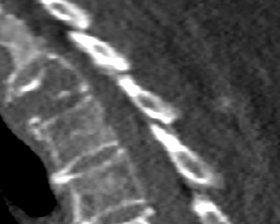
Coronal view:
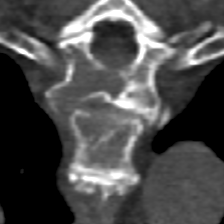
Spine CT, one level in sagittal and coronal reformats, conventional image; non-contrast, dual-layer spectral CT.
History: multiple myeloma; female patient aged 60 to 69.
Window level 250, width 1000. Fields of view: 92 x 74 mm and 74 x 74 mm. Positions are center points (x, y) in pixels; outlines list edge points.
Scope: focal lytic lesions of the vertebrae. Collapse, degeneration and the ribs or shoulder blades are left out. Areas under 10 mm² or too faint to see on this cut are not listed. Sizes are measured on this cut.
Thoracic spine.
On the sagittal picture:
| Label | Size on this cut | Position |
|---|---|---|
| lytic lesion | partly visible | center (6, 61) |
| lytic lesion | 19 x 13 mm, mean about 70 HU | outline (45, 60) (56, 60) (63, 68) (69, 70) (75, 76) (76, 84) (71, 90) (57, 91) (47, 101) (24, 101) (22, 99) (24, 95) (30, 91) (36, 91) (43, 84) (47, 72) (44, 66) |
| lytic lesion | 14 x 8 mm, mean about 110 HU | center (64, 140) |
| lytic lesion | 5 x 3 mm | center (119, 170) |
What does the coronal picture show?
| Label | Size on this cut | Position |
|---|---|---|
| lytic lesion | 21 x 14 mm, mean about 70 HU | outline (73, 49) (81, 51) (93, 68) (108, 75) (118, 85) (118, 92) (114, 96) (102, 89) (76, 98) (64, 93) (63, 90) (72, 81) (75, 73) (75, 62) (72, 59) |
| lytic lesion | 15 x 9 mm, mean about 110 HU | seen as 2 separate areas, of which the first was measured, outline (121, 130) (125, 131) (127, 136) (124, 139) (121, 156) (116, 158) (112, 166) (105, 167) (91, 162) (87, 151) (91, 147) (104, 146) (114, 134) and center (90, 131) |
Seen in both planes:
Sagittal center (49, 80) matches coronal center (90, 73); AP 18 mm, transverse 18 mm, craniocaudal 16 mm.